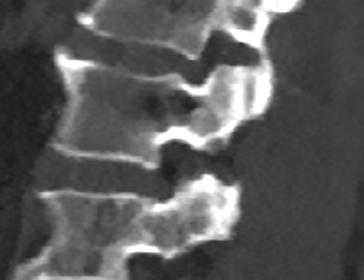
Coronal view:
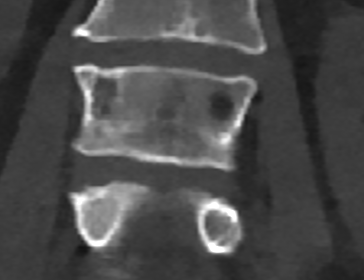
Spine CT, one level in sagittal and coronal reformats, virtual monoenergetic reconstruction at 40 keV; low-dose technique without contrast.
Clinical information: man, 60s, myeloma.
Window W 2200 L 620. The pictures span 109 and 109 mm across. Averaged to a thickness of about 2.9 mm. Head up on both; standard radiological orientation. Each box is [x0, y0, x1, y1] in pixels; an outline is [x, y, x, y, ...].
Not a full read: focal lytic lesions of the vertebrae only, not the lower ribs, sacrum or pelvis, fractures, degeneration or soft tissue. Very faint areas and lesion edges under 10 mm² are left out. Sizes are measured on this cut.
The pictures show the lumbar spine.
The pictures are centered on L2. Also in view: L1 and L3.
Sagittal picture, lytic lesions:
9 x 6 mm focal lytic lesion, in 2 parts (size of the first), [141, 92, 171, 119] and [177, 98, 193, 109]. 7 x 5 mm focal lytic lesion, at [84, 252, 102, 273]. 8 x 5 mm focal lytic lesion, at [97, 200, 118, 222].
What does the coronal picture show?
Focal lytic lesion, 6 x 3 mm, at [98, 79, 113, 93]. Focal lytic lesion, 9 x 7 mm, at [211, 92, 233, 119].